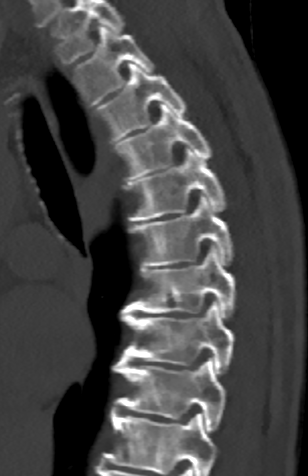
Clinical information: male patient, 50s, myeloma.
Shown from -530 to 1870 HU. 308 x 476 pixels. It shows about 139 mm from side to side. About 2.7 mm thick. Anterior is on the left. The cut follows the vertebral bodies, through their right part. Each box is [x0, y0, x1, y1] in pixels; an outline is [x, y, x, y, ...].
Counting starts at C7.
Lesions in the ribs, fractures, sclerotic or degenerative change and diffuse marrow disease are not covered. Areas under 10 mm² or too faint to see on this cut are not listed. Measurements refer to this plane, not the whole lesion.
Sagittal CT reformat of the spine, monoenergetic 40 keV image; non-contrast, dual-layer spectral CT.
The image shows C7 to T11.
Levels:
C7: [28, 0, 62, 26]
T1: [51, 0, 123, 63]
T2: [71, 27, 153, 105]
T3: [96, 64, 185, 141]
T4: [114, 105, 212, 180]
T5: [128, 150, 224, 220]
T6: [132, 196, 232, 265]
T7: [122, 246, 234, 316]
T8: [116, 302, 234, 372]
T9: [117, 359, 224, 431]
T10: [103, 413, 216, 475]
T11: [96, 466, 192, 475]
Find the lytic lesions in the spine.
- Focal lytic lesion, 0.6 x 0.4 cm, at [167, 295, 175, 307].